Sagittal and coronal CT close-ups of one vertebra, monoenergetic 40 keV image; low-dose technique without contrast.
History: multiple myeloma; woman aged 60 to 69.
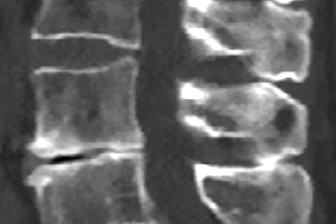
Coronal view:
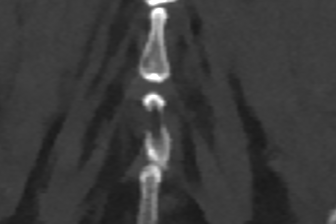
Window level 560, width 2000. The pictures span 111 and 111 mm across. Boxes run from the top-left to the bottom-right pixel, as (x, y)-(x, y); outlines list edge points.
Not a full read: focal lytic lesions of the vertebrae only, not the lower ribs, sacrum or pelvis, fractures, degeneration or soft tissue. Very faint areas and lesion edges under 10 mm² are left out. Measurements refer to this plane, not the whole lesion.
The pictures show the lumbar spine.
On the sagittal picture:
| Finding | Size | Location |
|---|---|---|
| osteolytic lesion | partly shown | (65, 0)-(90, 18) |
| osteolytic lesion | 1.2 x 0.5 cm | outline (83, 74) (90, 81) (90, 92) (98, 98) (94, 109) (79, 92) (76, 80) |
| osteolytic lesion | 0.9 x 0.6 cm | (274, 108)-(294, 135) |
| osteolytic lesion | 1.4 x 0.8 cm | outline (121, 174) (128, 174) (131, 177) (128, 185) (133, 185) (134, 190) (130, 195) (137, 197) (140, 204) (139, 212) (124, 212) (122, 211) (123, 205) (114, 201) (124, 196) (120, 190) (123, 184) (119, 180) |
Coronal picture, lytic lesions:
| Label | Size on this cut | Position |
|---|---|---|
| osteolytic lesion | 0.9 x 0.4 cm | (149, 110)-(162, 137) |
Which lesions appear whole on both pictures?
Sagittal (274, 108)-(294, 135) matches coronal (149, 110)-(162, 137); AP 7 mm, transverse 4 mm, craniocaudal 9 mm.